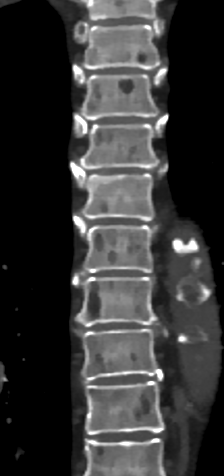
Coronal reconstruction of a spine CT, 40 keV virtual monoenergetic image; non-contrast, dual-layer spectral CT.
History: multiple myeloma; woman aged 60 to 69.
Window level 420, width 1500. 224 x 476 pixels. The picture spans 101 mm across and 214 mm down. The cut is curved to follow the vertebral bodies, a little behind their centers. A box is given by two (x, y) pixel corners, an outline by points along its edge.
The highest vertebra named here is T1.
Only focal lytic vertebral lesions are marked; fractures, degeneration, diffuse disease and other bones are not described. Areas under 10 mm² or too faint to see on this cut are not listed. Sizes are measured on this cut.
The image shows T1 to T10.
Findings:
Focal osteolytic lesion, 5 x 4 mm, at (137, 53)-(146, 62).
Focal osteolytic lesion, 8 x 7 mm, at (118, 79)-(134, 93).
Focal osteolytic lesion, 7 x 4 mm, at (95, 234)-(103, 249).
Focal osteolytic lesion, 5 x 3 mm, at (108, 251)-(115, 262).
Focal osteolytic lesion, 17 x 7 mm, at (87, 281)-(101, 318).
Focal osteolytic lesion, 9 x 4 mm, at (95, 353)-(105, 371).
Focal osteolytic lesion, 11 x 7 mm, at (133, 395)-(149, 419).